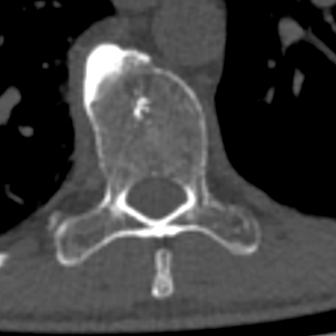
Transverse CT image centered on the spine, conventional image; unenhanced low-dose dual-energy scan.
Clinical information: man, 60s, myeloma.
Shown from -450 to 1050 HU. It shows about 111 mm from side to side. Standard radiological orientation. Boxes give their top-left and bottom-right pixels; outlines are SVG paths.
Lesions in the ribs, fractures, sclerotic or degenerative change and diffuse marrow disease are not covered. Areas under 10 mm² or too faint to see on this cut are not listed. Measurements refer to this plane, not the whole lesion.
Region: thoracic spine.
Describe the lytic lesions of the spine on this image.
6 mm focal osteolytic lesion, in 2 parts (size of the first), x1=125 y1=80 x2=136 y2=96 and x1=143 y1=74 x2=151 y2=90.
Summary: one focal osteolytic lesion.